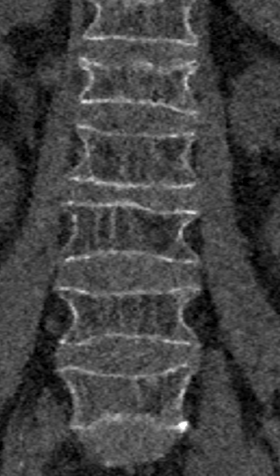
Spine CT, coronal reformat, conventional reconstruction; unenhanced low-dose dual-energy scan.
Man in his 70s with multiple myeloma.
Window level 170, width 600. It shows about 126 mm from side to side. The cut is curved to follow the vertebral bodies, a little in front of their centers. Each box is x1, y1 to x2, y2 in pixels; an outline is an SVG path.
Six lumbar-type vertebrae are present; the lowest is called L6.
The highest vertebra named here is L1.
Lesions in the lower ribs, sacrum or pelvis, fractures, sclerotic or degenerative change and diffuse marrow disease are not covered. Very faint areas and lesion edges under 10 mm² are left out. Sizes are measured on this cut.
Vertebrae in view: L1 to L6.
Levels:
L1: x1=83 y1=0 x2=197 y2=44; L2: x1=79 y1=58 x2=197 y2=113; L3: x1=70 y1=126 x2=195 y2=187; L4: x1=66 y1=201 x2=197 y2=261; L5: x1=59 y1=287 x2=197 y2=344; L6: x1=61 y1=365 x2=190 y2=428
Spine lesions on this image:
| Label | Size on this cut | Position |
|---|---|---|
| lytic lesion | 19 x 9 mm | outline M127 14L138 19L142 31L136 34L131 27H127L126 28L130 32L125 34H116L114 30L105 34L101 30L102 28H122L121 20Z |
| lytic lesion | 11 x 9 mm | x1=161 y1=140 x2=182 y2=160 |
| lytic lesion | 29 x 18 mm | in 3 parts (size of the first), outline M118 208L125 210L129 215L132 210H138L149 218L171 219L175 227L171 230L173 241L166 249L157 251L148 241L142 222L138 221L132 214L126 221L128 228L125 241L127 245L121 248L116 233Z, outline M79 208H84L93 215V221L95 223L91 228V233L93 235L92 239L95 248L90 247L89 241L86 240L82 253L69 255L68 252L72 243L76 239L85 237L83 233L79 232V226L77 224L79 219Z and x1=100 y1=209 x2=108 y2=226 |
| lytic lesion | 15 x 9 mm | in 3 parts (size of the first), x1=81 y1=296 x2=101 y2=326, x1=122 y1=299 x2=136 y2=312 and x1=108 y1=302 x2=117 y2=322 |
| lytic lesion | 10 x 6 mm | x1=140 y1=295 x2=153 y2=316 |
| lytic lesion | 12 x 4 mm | x1=135 y1=407 x2=160 y2=415 |